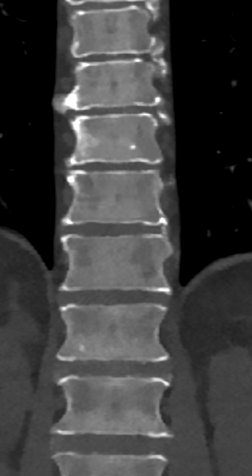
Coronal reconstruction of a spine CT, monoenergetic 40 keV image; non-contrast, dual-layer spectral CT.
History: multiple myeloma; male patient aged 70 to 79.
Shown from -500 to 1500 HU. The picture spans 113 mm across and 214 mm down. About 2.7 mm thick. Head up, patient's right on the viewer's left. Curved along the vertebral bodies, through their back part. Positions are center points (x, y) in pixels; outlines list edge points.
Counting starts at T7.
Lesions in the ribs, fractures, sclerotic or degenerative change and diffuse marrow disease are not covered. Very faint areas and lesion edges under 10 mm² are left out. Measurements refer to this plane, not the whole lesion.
The image shows T7 to L3.
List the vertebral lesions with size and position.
| Finding | Size | Location |
|---|---|---|
| focal osteolytic lesion | 6 x 5 mm | center (148, 272) |